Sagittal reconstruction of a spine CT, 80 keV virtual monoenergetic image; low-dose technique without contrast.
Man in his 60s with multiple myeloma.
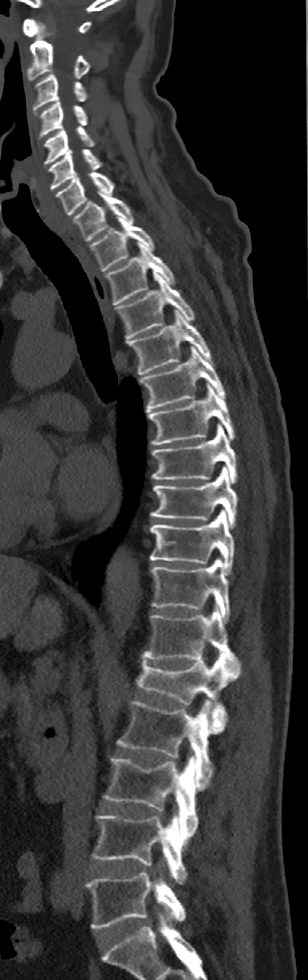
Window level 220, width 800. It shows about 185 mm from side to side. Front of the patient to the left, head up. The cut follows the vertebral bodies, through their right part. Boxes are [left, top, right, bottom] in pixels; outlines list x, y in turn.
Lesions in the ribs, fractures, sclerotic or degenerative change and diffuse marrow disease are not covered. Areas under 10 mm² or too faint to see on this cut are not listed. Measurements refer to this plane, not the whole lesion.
The image shows C1 to L5.
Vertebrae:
C1: [24, 19, 91, 36]
C2: [27, 40, 89, 79]
C3: [34, 74, 86, 108]
C4: [40, 101, 86, 135]
C5: [45, 128, 94, 162]
C6: [48, 149, 99, 188]
C7: [56, 173, 113, 214]
T1: [74, 194, 133, 239]
T2: [91, 218, 154, 271]
T3: [105, 243, 174, 305]
T4: [115, 273, 194, 338]
T5: [127, 311, 210, 374]
T6: [140, 348, 224, 411]
T7: [150, 386, 234, 443]
T8: [153, 426, 236, 481]
T9: [151, 468, 236, 523]
T10: [150, 511, 232, 571]
T11: [151, 559, 229, 621]
T12: [144, 610, 239, 676]
L1: [137, 655, 235, 732]
L2: [116, 701, 212, 789]
L3: [104, 758, 197, 842]
L4: [92, 816, 187, 883]
L5: [87, 873, 186, 928]
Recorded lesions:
[{"label": "osteolytic lesion", "size": "6 mm", "location": "[66, 200, 73, 209]"},
{"label": "osteolytic lesion", "size": "11 mm", "location": "[184, 411, 191, 428]"},
{"label": "osteolytic lesion", "size": "18 mm", "location": "[153, 718, 182, 735]"},
{"label": "osteolytic lesion", "size": "11 mm", "location": "[140, 775, 156, 790]"}]